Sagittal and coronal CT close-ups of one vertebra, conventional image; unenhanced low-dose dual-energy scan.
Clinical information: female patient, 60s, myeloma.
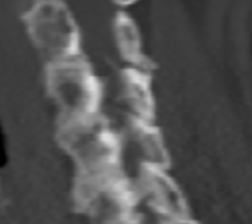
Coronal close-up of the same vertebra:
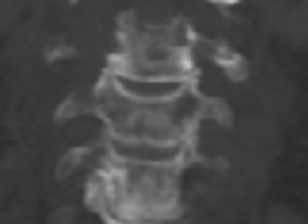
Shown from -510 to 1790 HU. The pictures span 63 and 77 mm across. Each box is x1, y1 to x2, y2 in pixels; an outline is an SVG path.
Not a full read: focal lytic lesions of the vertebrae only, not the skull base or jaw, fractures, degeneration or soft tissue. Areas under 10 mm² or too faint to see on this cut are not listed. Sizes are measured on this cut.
The pictures show the cervical spine.
Centered on C4. Also in view: C2, C3, C5 and C6.
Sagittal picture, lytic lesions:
- 6 mm focal lytic lesion, at x1=60 y1=81 x2=77 y2=104.
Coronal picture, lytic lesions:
7 mm focal lytic lesion, outline M184 95L193 97L197 105L189 115L179 120L174 115L176 103Z.
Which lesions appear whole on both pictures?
The lesion at x1=60 y1=81 x2=77 y2=104 (sagittal) is the one at x1=174 y1=95 x2=197 y2=120 (coronal): 4 mm front to back, 6 mm side to side, 6 mm tall.